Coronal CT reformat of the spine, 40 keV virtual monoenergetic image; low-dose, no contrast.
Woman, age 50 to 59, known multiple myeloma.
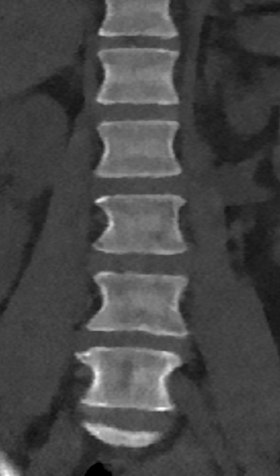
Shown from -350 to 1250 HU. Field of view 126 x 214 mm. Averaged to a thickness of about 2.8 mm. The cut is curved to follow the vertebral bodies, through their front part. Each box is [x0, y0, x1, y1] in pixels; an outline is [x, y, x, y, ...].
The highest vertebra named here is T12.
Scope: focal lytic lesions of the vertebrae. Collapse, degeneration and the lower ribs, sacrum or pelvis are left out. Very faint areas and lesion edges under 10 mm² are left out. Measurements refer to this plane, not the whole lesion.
Vertebrae in view: T12 to L5.
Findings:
No lytic lesion is recorded on this cut.